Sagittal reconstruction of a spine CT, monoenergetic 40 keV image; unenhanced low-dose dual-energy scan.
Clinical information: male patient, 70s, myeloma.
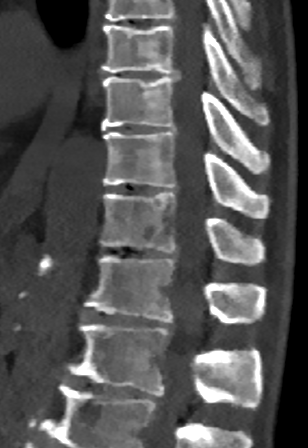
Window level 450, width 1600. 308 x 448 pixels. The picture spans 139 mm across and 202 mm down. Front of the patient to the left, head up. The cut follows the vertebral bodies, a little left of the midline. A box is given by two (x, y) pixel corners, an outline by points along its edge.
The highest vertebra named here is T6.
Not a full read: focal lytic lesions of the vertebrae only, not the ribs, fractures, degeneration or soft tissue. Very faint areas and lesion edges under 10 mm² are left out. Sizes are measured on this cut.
The image shows T6 to L2.
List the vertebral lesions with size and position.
| Finding | Size | Location |
|---|---|---|
| lytic lesion | 0.6 x 0.4 cm | (143, 227)-(153, 239) |
| lytic lesion | 1.4 x 1.0 cm | outline (89, 399) (91, 399) (94, 405) (100, 405) (100, 417) (93, 426) (86, 428) (84, 422) (79, 422) (79, 409) |